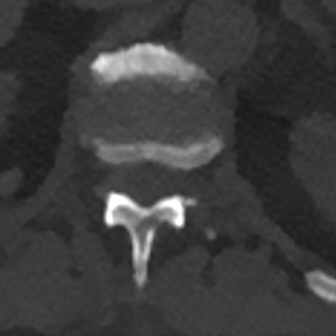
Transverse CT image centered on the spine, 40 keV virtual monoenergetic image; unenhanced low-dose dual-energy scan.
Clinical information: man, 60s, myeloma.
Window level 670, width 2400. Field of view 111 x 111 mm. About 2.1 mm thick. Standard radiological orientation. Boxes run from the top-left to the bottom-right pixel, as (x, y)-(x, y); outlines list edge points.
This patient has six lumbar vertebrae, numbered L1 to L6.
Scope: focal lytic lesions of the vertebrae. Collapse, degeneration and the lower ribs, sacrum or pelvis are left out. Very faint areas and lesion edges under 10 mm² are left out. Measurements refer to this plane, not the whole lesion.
The slice lies in the lumbar spine.
Lesions:
No focal lytic lesion is marked on this image.